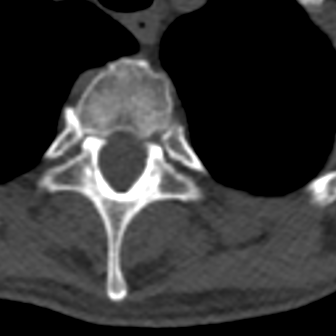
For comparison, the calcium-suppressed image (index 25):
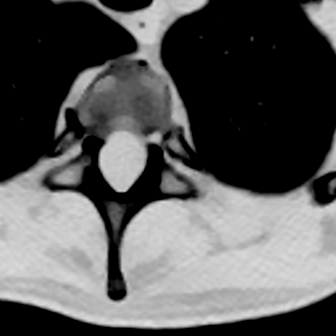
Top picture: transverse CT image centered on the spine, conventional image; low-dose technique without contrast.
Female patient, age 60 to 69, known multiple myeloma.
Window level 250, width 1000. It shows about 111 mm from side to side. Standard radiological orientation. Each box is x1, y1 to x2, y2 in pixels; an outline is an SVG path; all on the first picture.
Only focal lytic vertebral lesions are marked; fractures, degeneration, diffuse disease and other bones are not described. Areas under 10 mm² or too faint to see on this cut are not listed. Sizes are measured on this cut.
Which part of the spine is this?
The slice lies in the thoracic spine.
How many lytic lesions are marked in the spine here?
No lytic lesion was outlined on this cut.